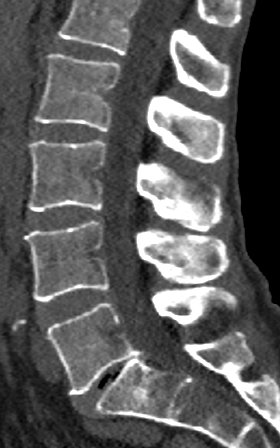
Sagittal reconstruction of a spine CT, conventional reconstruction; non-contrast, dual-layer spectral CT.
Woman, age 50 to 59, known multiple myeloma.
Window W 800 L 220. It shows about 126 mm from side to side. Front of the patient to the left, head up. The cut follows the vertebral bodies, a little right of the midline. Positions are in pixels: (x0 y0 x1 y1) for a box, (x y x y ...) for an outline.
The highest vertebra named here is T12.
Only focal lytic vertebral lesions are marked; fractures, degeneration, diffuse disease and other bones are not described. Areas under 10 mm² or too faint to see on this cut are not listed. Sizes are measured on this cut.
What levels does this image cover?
Vertebrae in view: T12 to L5.
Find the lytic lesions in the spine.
0.8 x 0.6 cm osteolytic lesion, at (43 255 56 270).